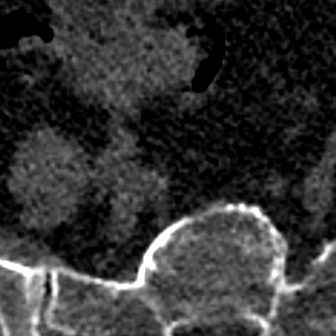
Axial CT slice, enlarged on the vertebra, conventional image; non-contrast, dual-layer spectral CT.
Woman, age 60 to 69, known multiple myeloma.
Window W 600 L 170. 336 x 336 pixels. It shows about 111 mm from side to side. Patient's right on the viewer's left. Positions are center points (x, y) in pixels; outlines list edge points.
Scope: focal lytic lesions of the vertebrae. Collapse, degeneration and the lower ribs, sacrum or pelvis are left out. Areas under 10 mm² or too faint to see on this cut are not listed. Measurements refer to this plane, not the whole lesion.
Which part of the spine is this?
Lumbar spine.
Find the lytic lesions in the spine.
No lytic lesion was outlined on this cut.